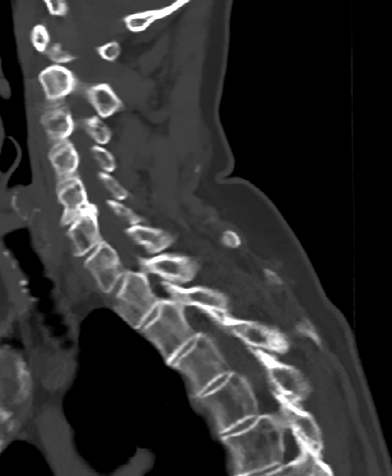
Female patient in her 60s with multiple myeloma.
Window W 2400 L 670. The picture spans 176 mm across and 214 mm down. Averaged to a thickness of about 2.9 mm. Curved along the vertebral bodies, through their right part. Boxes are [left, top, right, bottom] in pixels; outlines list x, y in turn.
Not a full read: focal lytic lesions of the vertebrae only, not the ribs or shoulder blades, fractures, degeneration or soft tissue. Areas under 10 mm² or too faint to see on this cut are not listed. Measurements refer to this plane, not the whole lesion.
Spine CT, sagittal reformat, monoenergetic 40 keV image; low-dose, no contrast.
Levels shown: C1 to T6.
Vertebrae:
C1: [32, 24, 118, 61]
C2: [39, 64, 120, 117]
C3: [41, 108, 110, 146]
C4: [50, 142, 115, 184]
C5: [57, 172, 126, 224]
C6: [67, 200, 141, 256]
C7: [86, 224, 170, 292]
T1: [117, 231, 239, 328]
T2: [143, 283, 229, 363]
T3: [173, 312, 315, 395]
T4: [201, 349, 307, 432]
T5: [223, 394, 322, 475]
T6: [262, 434, 333, 475]
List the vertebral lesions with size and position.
Osteolytic lesion, 7 mm, at [50, 116, 62, 126].
Osteolytic lesion, 9 mm, at [76, 230, 88, 245].
Osteolytic lesion, 6 mm, at [130, 305, 139, 317].
Osteolytic lesion, 8 mm, at [164, 336, 179, 352].
Osteolytic lesion, 6 mm, at [250, 331, 262, 340].
Osteolytic lesion, 16 mm, outline [222, 390, 228, 391, 233, 401, 239, 404, 244, 411, 240, 417, 230, 423, 223, 419, 225, 413, 221, 410, 223, 404, 217, 396, 219, 391].
Osteolytic lesion, 11 mm, seen as 3 separate areas, of which the first was measured, [248, 432, 268, 451], [260, 420, 270, 428] and [271, 431, 277, 440].